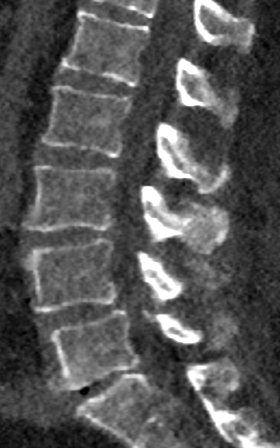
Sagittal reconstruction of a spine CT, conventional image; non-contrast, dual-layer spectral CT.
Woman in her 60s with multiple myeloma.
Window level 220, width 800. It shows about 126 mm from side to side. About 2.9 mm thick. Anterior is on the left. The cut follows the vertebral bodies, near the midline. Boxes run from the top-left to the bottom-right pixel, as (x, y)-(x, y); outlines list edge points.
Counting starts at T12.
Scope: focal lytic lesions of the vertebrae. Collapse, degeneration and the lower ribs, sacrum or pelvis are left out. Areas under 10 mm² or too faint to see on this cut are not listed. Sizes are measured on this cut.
The image shows T12 to L5.
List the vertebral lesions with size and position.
[{"label": "osteolytic lesion", "size": "7 x 5 mm", "location": "(109, 33)-(121, 45)"},
{"label": "osteolytic lesion", "size": "10 x 8 mm", "location": "(59, 91)-(79, 109)", "density": "about 70 HU inside"}]